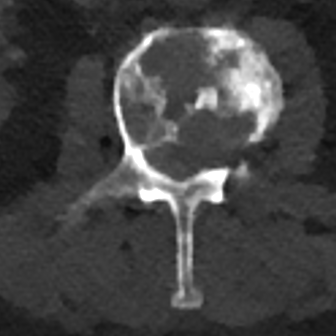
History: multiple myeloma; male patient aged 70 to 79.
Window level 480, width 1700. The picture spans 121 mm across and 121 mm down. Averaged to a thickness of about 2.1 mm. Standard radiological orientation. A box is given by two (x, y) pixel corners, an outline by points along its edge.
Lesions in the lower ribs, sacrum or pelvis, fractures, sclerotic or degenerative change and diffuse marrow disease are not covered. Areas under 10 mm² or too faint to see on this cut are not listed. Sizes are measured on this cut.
Axial CT slice, enlarged on the vertebra, monoenergetic 40 keV image; low-dose, no contrast.
Lumbar spine.
Level: L2.
The vertebra's cross-section is at (82, 27)-(284, 306).
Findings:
- Focal osteolytic lesion, 16 by 12 mm, at (122, 98)-(154, 139).
- Focal osteolytic lesion, 32 by 23 mm, seen as 2 separate areas, of which the first was measured, outline (193, 34) (205, 42) (205, 50) (200, 53) (201, 83) (195, 90) (194, 102) (184, 104) (186, 115) (174, 121) (163, 115) (167, 100) (160, 85) (162, 79) (144, 72) (141, 56) (156, 41) (162, 43) (168, 38) and (179, 109)-(254, 143).